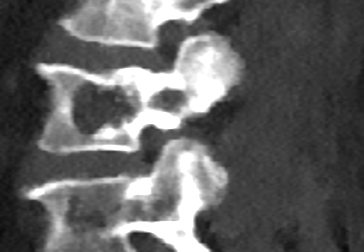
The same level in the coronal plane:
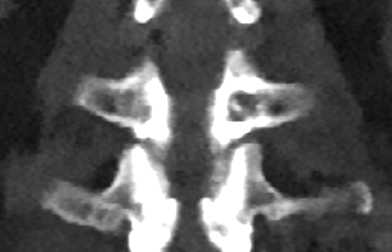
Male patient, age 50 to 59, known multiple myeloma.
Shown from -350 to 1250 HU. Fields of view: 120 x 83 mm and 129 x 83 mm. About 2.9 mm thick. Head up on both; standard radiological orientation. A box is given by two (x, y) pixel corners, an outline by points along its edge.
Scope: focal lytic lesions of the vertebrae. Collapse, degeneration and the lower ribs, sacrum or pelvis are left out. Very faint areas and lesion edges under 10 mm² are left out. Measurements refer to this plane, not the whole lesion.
Two enlarged CT reformats of a vertebra, sagittal then coronal, virtual monoenergetic reconstruction at 40 keV; low-dose, no contrast.
Region: lumbar spine.
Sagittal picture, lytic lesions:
| Label | Size on this cut | Position |
|---|---|---|
| focal osteolytic lesion | 21 by 16 mm | outline (88, 83) (94, 84) (101, 91) (119, 87) (119, 92) (126, 97) (135, 113) (125, 115) (115, 126) (102, 124) (92, 133) (81, 133) (74, 123) (74, 93) |
| focal osteolytic lesion | 8 by 6 mm | outline (163, 91) (179, 91) (182, 93) (182, 100) (172, 108) (166, 109) (162, 99) |
| focal osteolytic lesion | 15 by 9 mm | outline (72, 196) (77, 196) (79, 199) (76, 206) (77, 214) (82, 210) (99, 211) (105, 217) (105, 225) (101, 228) (86, 225) (83, 231) (77, 224) (71, 224) (68, 221) (68, 211) (71, 208) (68, 201) |
| focal osteolytic lesion | partly visible | (109, 238)-(122, 251) |
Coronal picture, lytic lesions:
| Finding | Size | Location |
|---|---|---|
| focal osteolytic lesion | 8 by 5 mm | (236, 91)-(257, 111) |
| focal osteolytic lesion | 6 by 4 mm | (269, 100)-(287, 113) |
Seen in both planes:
Sagittal (161, 91)-(182, 109) matches coronal (236, 91)-(257, 111); AP 7 mm, transverse 7 mm, craniocaudal 7 mm.